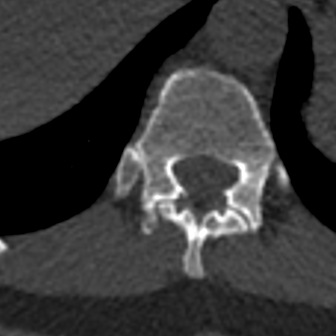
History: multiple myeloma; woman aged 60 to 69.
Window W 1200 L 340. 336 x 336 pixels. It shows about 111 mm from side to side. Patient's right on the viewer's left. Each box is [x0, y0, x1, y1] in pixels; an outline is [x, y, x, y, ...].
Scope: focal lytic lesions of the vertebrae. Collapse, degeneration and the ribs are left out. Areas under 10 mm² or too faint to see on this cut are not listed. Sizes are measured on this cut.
Transverse CT image centered on the spine, standard (polyenergetic) image; non-contrast, dual-layer spectral CT.
Region: thoracic spine.
The vertebra's cross-section is at [135, 69, 276, 233].
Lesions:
No lytic lesion was outlined on this cut.